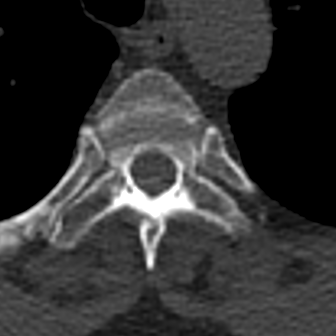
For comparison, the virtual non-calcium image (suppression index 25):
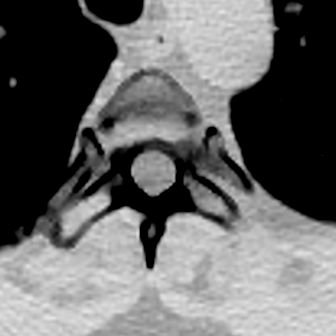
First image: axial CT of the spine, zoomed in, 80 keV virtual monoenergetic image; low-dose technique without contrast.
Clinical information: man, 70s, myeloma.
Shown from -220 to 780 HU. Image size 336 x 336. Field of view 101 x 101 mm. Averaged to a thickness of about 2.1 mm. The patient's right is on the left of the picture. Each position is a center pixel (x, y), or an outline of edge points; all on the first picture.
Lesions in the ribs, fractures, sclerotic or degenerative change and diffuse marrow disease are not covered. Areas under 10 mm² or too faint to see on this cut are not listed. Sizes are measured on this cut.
Region: thoracic spine.
Recorded lesions:
No lytic lesion is recorded on this cut.